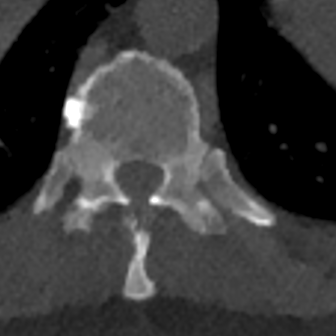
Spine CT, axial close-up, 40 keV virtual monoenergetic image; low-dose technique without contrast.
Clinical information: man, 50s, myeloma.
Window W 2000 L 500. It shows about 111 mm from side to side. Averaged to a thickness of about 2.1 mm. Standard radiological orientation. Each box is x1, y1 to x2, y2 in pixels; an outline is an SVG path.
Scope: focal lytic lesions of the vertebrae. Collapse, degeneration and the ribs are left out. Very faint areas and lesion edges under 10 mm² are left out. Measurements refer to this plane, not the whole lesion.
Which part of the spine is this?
Thoracic spine.
Levels in the slice: T10 and T11.
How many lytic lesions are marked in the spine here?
No lytic lesion was outlined on this cut.